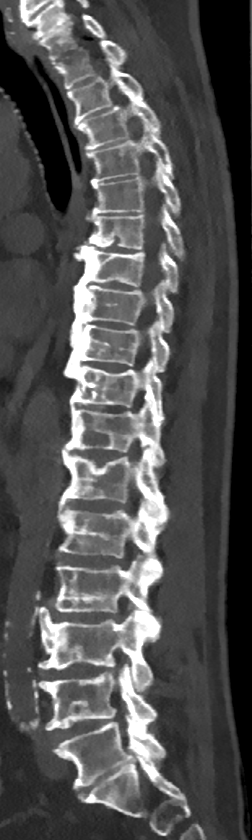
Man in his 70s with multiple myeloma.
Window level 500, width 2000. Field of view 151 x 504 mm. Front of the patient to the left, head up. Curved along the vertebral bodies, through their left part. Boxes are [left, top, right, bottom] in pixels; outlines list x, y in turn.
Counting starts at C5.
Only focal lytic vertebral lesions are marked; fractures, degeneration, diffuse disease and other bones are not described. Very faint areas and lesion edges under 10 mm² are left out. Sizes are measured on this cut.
Sagittal CT reformat of the spine, virtual monoenergetic reconstruction at 40 keV; low-dose, no contrast.
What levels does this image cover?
The image shows C5 to L5.
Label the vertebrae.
C5: [19, 0, 51, 17]
C6: [23, 0, 88, 38]
C7: [39, 15, 105, 59]
T1: [54, 41, 126, 89]
T2: [68, 64, 142, 123]
T3: [78, 92, 160, 149]
T4: [88, 122, 171, 181]
T5: [92, 164, 180, 214]
T6: [89, 206, 183, 255]
T7: [76, 246, 178, 291]
T8: [72, 282, 173, 331]
T9: [65, 323, 168, 372]
T10: [64, 361, 163, 420]
T11: [64, 397, 164, 465]
T12: [60, 448, 167, 522]
L1: [59, 502, 162, 583]
L2: [55, 556, 158, 636]
L3: [39, 608, 152, 690]
L4: [39, 665, 156, 732]
L5: [54, 718, 165, 787]
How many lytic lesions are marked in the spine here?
Seven lytic lesions.
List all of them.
- 0.7 x 0.5 cm lytic lesion, at [64, 59, 74, 66].
- 0.9 x 0.6 cm lytic lesion, at [103, 220, 113, 233].
- 0.6 x 0.3 cm lytic lesion, at [119, 382, 123, 391].
- 1.7 x 1.1 cm lytic lesion, in 2 parts (size of the first), [83, 426, 108, 445] and [83, 413, 92, 423].
- 0.7 x 0.5 cm lytic lesion, at [68, 540, 78, 549].
- 0.9 x 0.5 cm lytic lesion, at [63, 571, 71, 585].
- 2.6 x 1.6 cm lytic lesion, at [57, 682, 96, 710].